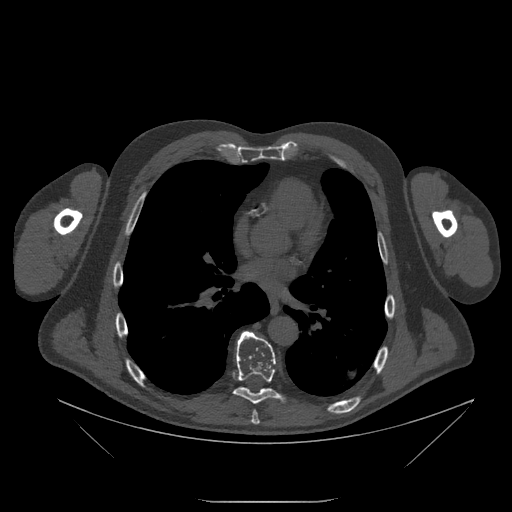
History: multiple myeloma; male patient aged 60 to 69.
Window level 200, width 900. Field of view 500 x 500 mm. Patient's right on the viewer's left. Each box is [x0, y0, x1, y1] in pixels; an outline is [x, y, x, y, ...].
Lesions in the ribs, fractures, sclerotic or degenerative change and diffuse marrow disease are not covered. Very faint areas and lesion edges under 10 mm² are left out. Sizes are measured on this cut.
Axial CT slice of the trunk, monoenergetic 80 keV image; low-dose, no contrast.
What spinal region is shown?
The slice lies in the thoracic spine.
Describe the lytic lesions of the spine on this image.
- Lytic lesion, 44 x 34 mm, outline [250, 338, 263, 342, 264, 343, 261, 345, 263, 348, 269, 348, 271, 353, 271, 358, 269, 360, 274, 365, 274, 368, 271, 368, 272, 366, 267, 362, 265, 363, 265, 368, 263, 370, 266, 371, 269, 369, 268, 371, 270, 374, 268, 377, 261, 371, 263, 365, 262, 361, 257, 361, 255, 367, 252, 367, 250, 363, 248, 367, 251, 371, 247, 374, 244, 374, 240, 368, 240, 345, 244, 340].